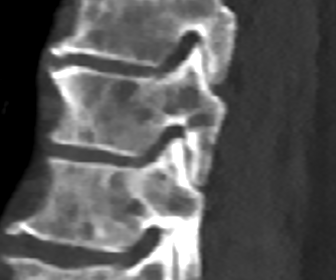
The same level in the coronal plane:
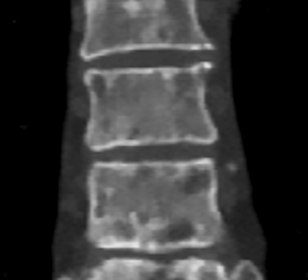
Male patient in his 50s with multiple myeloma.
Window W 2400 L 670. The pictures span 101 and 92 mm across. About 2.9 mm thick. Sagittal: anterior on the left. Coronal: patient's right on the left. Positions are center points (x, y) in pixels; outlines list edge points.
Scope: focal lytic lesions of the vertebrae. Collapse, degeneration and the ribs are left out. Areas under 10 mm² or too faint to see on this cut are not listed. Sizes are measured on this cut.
Sagittal and coronal CT close-ups of one vertebra, virtual monoenergetic reconstruction at 40 keV; unenhanced low-dose dual-energy scan.
Region: thoracic spine.
Centered on T10. Neighbors in view: T9, T11 and T12.
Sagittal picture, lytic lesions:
Osteolytic lesion, 11 by 8 mm, at center (151, 45). 7 by 6 mm osteolytic lesion, at center (125, 91). Osteolytic lesion, 6 by 4 mm, seen as 2 separate areas, of which the first was measured, center (69, 209) and center (87, 230). 6 by 4 mm osteolytic lesion, at center (134, 207).
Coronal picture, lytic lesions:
Partly visible osteolytic lesion, at center (177, 20). 7 by 2 mm osteolytic lesion, at center (98, 86). Osteolytic lesion, 11 by 6 mm, outline (179, 74) (189, 74) (193, 78) (191, 85) (181, 95) (183, 98) (196, 100) (193, 108) (175, 95) (178, 88) (175, 77). 10 by 6 mm osteolytic lesion, at center (177, 230). 9 by 6 mm osteolytic lesion, at center (194, 182).
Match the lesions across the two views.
Sagittal center (125, 91) matches coronal center (98, 86); AP 7 mm, transverse 2 mm, craniocaudal 7 mm.